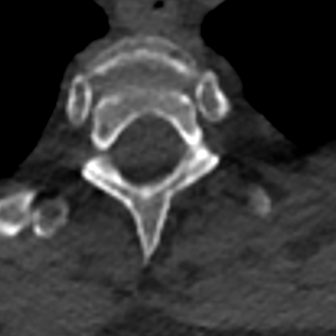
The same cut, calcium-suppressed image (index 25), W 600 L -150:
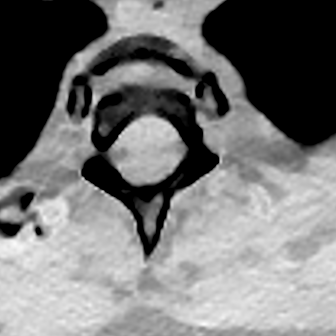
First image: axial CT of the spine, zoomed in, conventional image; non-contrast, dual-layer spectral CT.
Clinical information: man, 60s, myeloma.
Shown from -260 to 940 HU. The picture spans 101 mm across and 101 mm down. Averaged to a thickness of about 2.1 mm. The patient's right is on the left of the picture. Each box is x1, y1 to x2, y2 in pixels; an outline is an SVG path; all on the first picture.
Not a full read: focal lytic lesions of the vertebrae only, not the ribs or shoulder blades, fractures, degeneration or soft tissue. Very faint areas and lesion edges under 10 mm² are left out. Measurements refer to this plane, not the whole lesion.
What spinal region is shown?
Region: thoracic spine.
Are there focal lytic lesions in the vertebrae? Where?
No lytic lesion was outlined on this cut.